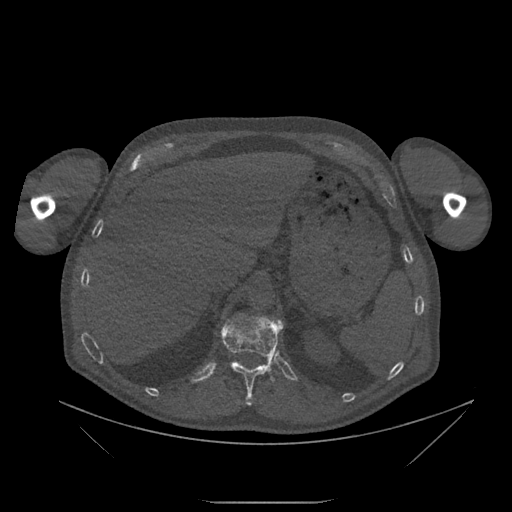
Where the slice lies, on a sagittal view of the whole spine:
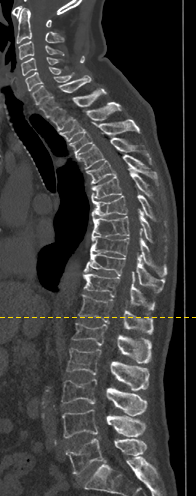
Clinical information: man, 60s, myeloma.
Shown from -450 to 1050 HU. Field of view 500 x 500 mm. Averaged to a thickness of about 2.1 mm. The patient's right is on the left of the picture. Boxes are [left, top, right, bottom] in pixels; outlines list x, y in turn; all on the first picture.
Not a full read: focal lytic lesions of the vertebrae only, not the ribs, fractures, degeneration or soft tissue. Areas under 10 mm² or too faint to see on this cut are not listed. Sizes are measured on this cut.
First image: CT, axial slice, full field of view, conventional image; low-dose technique without contrast.
The slice passes through T12.
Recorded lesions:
[{"label": "focal lytic lesion", "size": "17 x 10 mm", "location": "[225, 337, 238, 348]"},
{"label": "focal lytic lesion", "size": "5 x 4 mm", "location": "[240, 345, 244, 348]"},
{"label": "focal lytic lesion", "size": "5 x 4 mm", "location": "[251, 345, 254, 348]"}]